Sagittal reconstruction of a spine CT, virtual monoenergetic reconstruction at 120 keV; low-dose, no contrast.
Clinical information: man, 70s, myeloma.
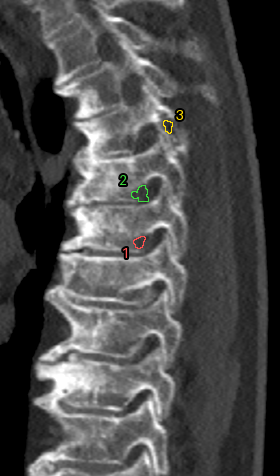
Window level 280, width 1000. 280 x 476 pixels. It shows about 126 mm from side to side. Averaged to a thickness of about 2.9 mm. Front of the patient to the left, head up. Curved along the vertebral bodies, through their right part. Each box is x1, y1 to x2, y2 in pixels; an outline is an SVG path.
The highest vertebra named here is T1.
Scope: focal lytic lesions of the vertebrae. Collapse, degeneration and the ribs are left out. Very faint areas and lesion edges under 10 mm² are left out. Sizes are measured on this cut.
Vertebrae in view: T1 to T11.
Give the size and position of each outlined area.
1. Focal lytic lesion, 5 mm, at x1=134 y1=237 x2=144 y2=247.
2. Focal lytic lesion, 8 mm, at x1=132 y1=186 x2=147 y2=200.
3. Focal lytic lesion, 6 mm, at x1=164 y1=121 x2=171 y2=132.